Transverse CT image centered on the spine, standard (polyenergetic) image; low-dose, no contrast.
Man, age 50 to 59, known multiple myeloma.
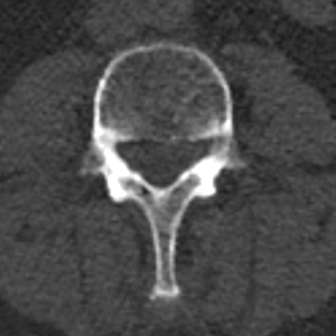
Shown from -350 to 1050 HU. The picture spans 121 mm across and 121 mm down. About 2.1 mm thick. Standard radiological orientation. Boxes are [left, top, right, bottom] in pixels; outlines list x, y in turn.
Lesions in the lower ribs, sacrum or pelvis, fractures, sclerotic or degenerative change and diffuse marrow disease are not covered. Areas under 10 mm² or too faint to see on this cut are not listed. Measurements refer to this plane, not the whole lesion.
Region: lumbar spine.
The vertebra's cross-section is at [83, 41, 242, 298].
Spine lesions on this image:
11 x 10 mm osteolytic lesion, outline [166, 109, 171, 112, 172, 121, 179, 123, 180, 128, 168, 138, 163, 138, 154, 135, 151, 118, 158, 116]; attenuation near 20 HU.
Total: one osteolytic lesion.